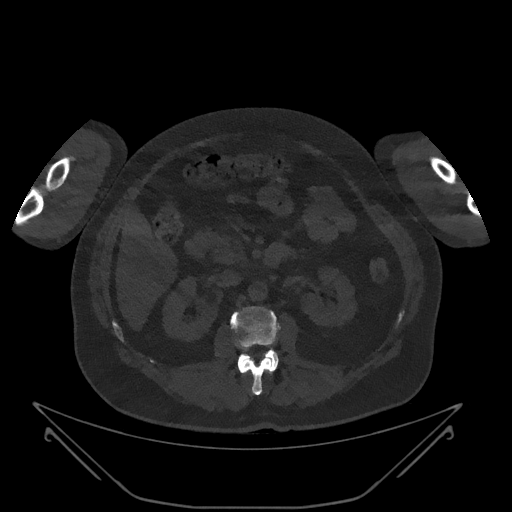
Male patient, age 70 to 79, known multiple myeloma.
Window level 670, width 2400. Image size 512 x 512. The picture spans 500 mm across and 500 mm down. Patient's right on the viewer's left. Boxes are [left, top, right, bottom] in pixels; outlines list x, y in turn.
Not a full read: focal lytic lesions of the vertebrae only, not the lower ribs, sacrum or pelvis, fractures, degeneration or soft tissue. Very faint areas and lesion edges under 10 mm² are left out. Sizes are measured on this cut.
Transverse CT image of the body, 40 keV virtual monoenergetic image; low-dose, no contrast.
Lumbar spine.
The slice cuts parts of L1 and L2.
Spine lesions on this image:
No focal lytic lesion is marked on this image.